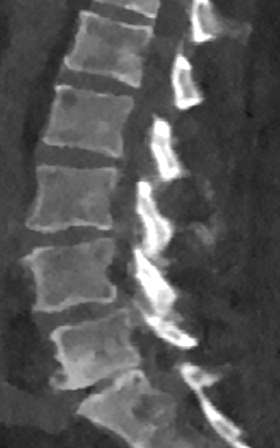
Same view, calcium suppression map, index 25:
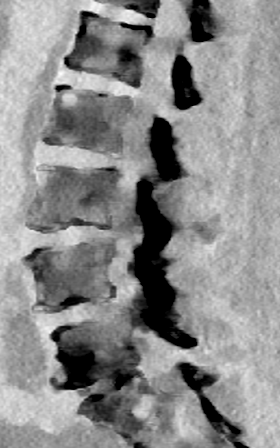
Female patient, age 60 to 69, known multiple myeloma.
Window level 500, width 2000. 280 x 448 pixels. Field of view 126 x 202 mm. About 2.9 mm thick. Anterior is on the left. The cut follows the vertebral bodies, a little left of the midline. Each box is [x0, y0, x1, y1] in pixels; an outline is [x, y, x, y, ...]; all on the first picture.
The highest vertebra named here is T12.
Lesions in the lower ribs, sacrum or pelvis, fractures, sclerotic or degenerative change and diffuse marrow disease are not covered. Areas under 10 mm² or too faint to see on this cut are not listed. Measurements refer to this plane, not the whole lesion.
Top picture: sagittal CT reformat of the spine, monoenergetic 40 keV image; low-dose, no contrast.
Levels shown: T12 to L5.
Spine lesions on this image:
Focal lytic lesion, 9 by 7 mm, at [62, 90, 76, 108].
Total: one focal lytic lesion.